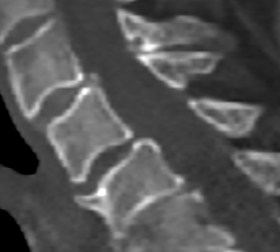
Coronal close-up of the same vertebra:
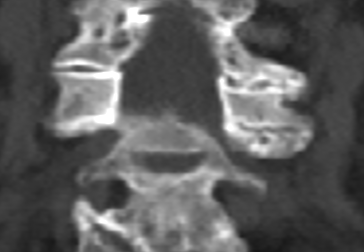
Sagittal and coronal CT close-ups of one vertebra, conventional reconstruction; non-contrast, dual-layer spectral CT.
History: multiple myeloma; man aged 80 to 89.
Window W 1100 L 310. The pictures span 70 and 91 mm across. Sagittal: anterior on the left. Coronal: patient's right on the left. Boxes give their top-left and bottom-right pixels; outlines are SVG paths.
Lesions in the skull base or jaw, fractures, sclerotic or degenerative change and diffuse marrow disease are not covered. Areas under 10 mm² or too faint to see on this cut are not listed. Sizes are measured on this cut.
The pictures show the cervical spine.
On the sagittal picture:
No lytic lesion is recorded on this cut.
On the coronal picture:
No lytic lesion was outlined on this cut.